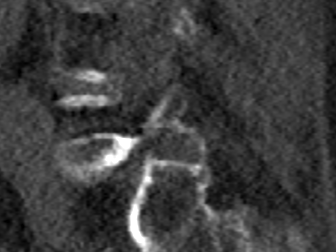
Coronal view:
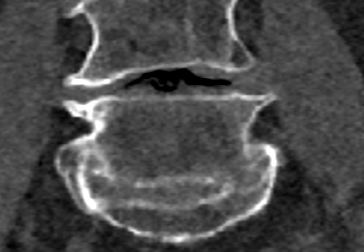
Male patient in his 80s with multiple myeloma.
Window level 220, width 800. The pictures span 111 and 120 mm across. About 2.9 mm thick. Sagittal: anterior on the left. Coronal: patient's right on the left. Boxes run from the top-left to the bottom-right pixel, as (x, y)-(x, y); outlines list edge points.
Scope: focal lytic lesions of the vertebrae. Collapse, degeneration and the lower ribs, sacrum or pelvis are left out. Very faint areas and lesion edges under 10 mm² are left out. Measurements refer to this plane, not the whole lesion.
Two enlarged CT reformats of a vertebra, sagittal then coronal, standard (polyenergetic) image; low-dose, no contrast.
The pictures show the lumbar spine.
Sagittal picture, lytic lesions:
Lytic lesion, 1.4 x 0.6 cm, outline (98, 139) (108, 140) (109, 146) (98, 149) (91, 159) (81, 163) (73, 161) (80, 145).
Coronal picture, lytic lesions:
- Lytic lesion, partly visible, at (193, 0)-(225, 47).
- Lytic lesion, 0.6 x 0.4 cm, at (232, 46)-(245, 65).
- Lytic lesion, 0.7 x 0.6 cm, at (60, 150)-(77, 170).
- Lytic lesion, 0.6 x 0.4 cm, at (115, 129)-(130, 146).
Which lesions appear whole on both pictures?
The lesion at (73, 139)-(110, 163) (sagittal) is the one at (60, 150)-(77, 170) (coronal): 12 mm front to back, 6 mm side to side, 8 mm tall.